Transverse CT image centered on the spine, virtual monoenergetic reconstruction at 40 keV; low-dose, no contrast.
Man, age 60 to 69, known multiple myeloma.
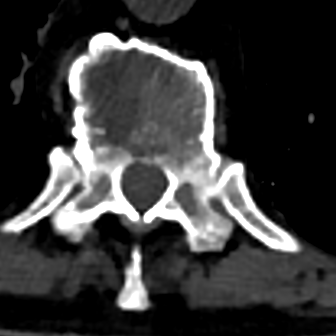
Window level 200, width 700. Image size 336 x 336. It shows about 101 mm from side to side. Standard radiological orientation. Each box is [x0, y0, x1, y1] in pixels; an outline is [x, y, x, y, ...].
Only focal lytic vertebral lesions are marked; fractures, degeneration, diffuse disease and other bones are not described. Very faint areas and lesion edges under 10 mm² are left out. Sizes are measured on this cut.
Region: thoracic spine.
Levels in the slice: T10 and T11.
Recorded lesions:
[{"label": "lytic lesion", "size": "42 by 32 mm", "location": "outline [131, 48, 172, 63, 205, 96, 205, 103, 193, 109, 202, 116, 197, 138, 202, 148, 181, 166, 168, 164, 165, 153, 133, 156, 132, 145, 141, 142, 133, 128, 124, 145, 109, 140, 95, 148, 89, 144, 104, 131, 84, 119, 89, 104, 81, 103, 83, 74, 104, 50, 123, 55]"},
{"label": "lytic lesion", "size": "6 by 5 mm", "location": "[93, 177, 111, 195]"},
{"label": "lytic lesion", "size": "7 by 6 mm", "location": "[174, 183, 192, 205]"}]